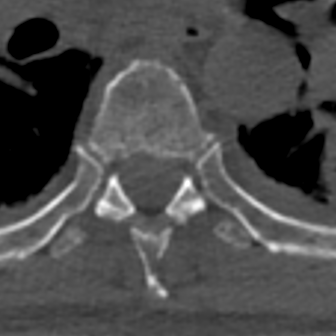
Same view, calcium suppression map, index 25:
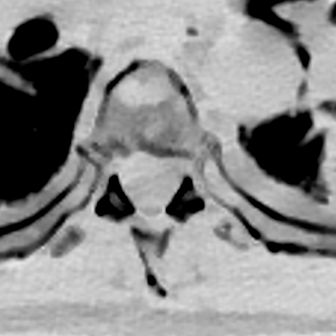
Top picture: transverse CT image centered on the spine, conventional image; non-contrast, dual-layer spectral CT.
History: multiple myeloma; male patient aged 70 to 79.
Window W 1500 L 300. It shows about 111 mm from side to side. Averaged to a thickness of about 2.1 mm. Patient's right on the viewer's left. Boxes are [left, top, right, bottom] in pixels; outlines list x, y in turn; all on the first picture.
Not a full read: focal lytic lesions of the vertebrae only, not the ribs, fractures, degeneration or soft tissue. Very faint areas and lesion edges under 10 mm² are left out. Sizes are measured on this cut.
Thoracic spine.
Vertebra: [89, 60, 211, 295].
Spine lesions on this image:
| Finding | Size | Location |
|---|---|---|
| lytic lesion | 1.6 x 0.8 cm | outline [151, 80, 165, 88, 165, 95, 161, 100, 155, 103, 145, 101, 134, 106, 119, 100, 116, 90, 124, 82, 135, 81, 146, 86] |